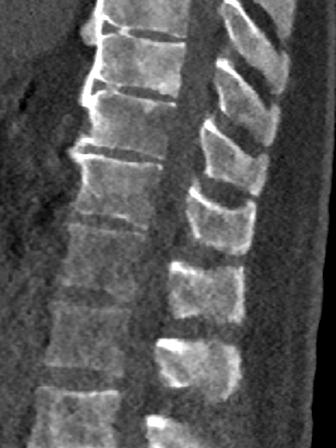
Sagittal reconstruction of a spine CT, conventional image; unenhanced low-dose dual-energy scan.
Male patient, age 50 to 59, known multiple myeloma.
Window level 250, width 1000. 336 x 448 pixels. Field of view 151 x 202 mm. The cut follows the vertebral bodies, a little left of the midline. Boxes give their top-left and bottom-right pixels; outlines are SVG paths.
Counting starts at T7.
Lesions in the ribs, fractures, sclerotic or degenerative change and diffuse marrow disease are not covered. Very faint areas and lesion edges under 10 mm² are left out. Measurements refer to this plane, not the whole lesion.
The image shows T7 to L2.
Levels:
T7: x1=255 y1=0 x2=294 y2=37
T8: x1=93 y1=0 x2=287 y2=92
T9: x1=80 y1=19 x2=279 y2=145
T10: x1=74 y1=90 x2=268 y2=194
T11: x1=71 y1=151 x2=255 y2=254
T12: x1=58 y1=224 x2=244 y2=321
L1: x1=45 y1=301 x2=240 y2=400
L2: x1=28 y1=387 x2=202 y2=447
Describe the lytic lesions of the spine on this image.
| Label | Size on this cut | Position |
|---|---|---|
| lytic lesion | 5 by 3 mm | x1=124 y1=42 x2=133 y2=49 |
| lytic lesion | 6 by 4 mm | x1=95 y1=276 x2=105 y2=288 |
| lytic lesion | 9 by 5 mm | x1=61 y1=395 x2=74 y2=412 |